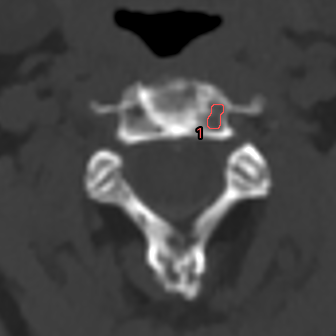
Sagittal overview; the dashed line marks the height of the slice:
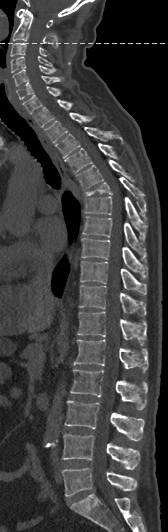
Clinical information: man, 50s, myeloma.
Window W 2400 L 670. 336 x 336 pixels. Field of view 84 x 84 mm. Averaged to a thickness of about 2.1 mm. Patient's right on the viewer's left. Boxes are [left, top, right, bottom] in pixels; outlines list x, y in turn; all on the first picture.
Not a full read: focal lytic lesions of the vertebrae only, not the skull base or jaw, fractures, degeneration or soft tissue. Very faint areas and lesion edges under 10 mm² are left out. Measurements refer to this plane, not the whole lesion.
Top picture: axial CT slice, enlarged on the vertebra, virtual monoenergetic reconstruction at 40 keV; low-dose technique without contrast.
Levels in the slice: C2 and C3.
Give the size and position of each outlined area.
1. 0.6 x 0.3 cm focal osteolytic lesion, at [208, 105, 222, 127].